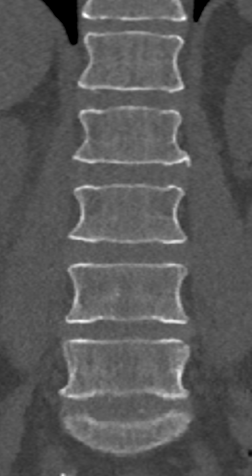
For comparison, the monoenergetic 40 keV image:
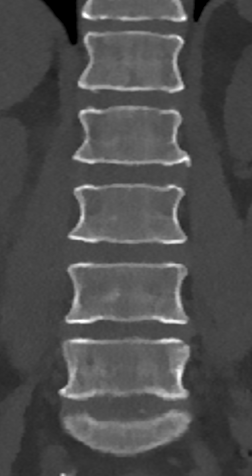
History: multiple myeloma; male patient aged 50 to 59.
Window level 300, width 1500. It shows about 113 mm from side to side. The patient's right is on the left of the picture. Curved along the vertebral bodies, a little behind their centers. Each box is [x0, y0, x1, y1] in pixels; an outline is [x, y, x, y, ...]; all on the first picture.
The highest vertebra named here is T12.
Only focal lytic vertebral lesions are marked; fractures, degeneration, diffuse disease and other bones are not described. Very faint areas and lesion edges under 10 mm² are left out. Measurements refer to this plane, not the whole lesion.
First image: coronal CT reformat of the spine, standard (polyenergetic) image; low-dose technique without contrast.
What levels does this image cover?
The image shows T12 to L5.
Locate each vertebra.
T12: [81, 0, 186, 21]
L1: [78, 31, 183, 91]
L2: [74, 106, 188, 165]
L3: [68, 184, 186, 242]
L4: [66, 263, 186, 323]
L5: [60, 338, 188, 399]
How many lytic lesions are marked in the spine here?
One osteolytic lesion.
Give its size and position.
6 x 4 mm osteolytic lesion, at [90, 127, 99, 138].